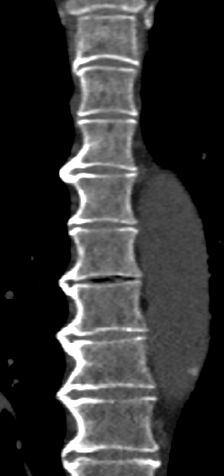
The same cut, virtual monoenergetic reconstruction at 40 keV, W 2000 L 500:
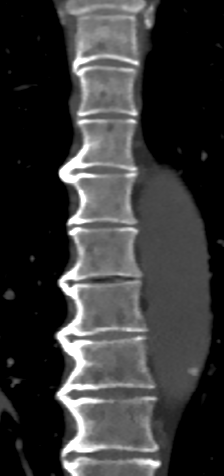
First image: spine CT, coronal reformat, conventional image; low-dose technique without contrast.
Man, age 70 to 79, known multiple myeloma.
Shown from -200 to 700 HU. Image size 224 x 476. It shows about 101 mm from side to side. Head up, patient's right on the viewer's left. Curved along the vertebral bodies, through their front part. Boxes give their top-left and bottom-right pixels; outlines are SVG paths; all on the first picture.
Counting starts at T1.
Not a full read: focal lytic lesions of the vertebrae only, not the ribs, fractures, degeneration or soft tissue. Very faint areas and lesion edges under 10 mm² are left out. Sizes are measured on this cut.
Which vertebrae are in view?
Levels shown: T1 to T10.
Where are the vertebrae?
T1: x1=66 y1=0 x2=145 y2=13; T2: x1=72 y1=15 x2=139 y2=67; T3: x1=76 y1=66 x2=137 y2=115; T4: x1=62 y1=119 x2=135 y2=172; T5: x1=62 y1=174 x2=136 y2=223; T6: x1=62 y1=228 x2=141 y2=279; T7: x1=60 y1=280 x2=146 y2=334; T8: x1=59 y1=337 x2=154 y2=393; T9: x1=60 y1=396 x2=158 y2=452; T10: x1=64 y1=457 x2=160 y2=475
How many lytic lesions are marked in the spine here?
Three focal osteolytic lesions.
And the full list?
- 0.6 x 0.5 cm focal osteolytic lesion, at x1=92 y1=316 x2=103 y2=326.
- 0.5 x 0.3 cm focal osteolytic lesion, at x1=116 y1=313 x2=123 y2=322.
- 0.7 x 0.4 cm focal osteolytic lesion, at x1=94 y1=371 x2=104 y2=383.